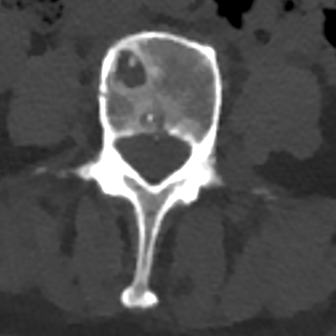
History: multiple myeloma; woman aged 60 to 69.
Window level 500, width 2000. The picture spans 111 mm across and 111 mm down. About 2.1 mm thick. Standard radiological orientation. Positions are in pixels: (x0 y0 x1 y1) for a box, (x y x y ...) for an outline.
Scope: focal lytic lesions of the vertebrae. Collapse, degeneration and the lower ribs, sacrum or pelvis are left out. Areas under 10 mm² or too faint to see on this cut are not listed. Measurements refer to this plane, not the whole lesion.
Axial CT slice, enlarged on the vertebra, virtual monoenergetic reconstruction at 40 keV; low-dose technique without contrast.
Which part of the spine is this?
The slice lies in the lumbar spine.
Vertebra: (74 32 220 307).
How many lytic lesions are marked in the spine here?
One osteolytic lesion.
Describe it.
Osteolytic lesion, 13 x 9 mm, at (115 51 144 87).